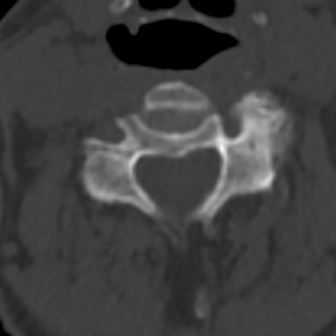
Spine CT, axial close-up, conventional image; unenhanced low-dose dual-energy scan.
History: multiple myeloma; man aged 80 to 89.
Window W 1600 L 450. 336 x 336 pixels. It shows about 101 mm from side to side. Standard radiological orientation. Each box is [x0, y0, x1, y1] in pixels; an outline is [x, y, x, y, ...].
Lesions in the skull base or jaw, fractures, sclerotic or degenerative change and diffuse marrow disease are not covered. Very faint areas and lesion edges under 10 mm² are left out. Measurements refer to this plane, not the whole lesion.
Region: cervical spine.
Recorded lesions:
No lytic lesion is recorded on this cut.